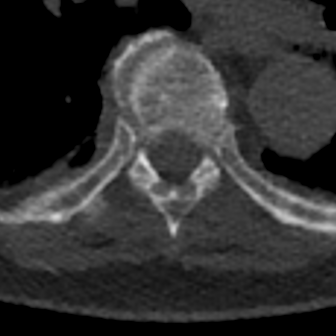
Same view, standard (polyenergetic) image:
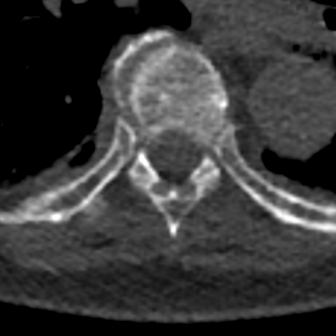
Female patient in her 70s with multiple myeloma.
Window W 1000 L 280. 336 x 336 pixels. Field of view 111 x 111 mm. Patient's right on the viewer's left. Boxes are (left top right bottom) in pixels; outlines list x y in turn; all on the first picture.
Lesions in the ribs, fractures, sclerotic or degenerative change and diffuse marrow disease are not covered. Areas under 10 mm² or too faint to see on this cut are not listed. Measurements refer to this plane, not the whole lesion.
Top picture: transverse CT image centered on the spine, 80 keV virtual monoenergetic image; low-dose technique without contrast.
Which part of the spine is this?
Region: thoracic spine.
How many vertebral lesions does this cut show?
No lytic lesion was outlined on this cut.